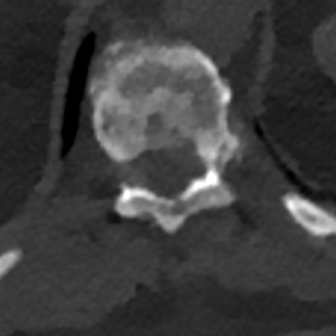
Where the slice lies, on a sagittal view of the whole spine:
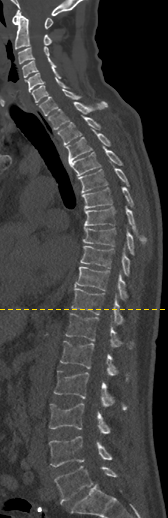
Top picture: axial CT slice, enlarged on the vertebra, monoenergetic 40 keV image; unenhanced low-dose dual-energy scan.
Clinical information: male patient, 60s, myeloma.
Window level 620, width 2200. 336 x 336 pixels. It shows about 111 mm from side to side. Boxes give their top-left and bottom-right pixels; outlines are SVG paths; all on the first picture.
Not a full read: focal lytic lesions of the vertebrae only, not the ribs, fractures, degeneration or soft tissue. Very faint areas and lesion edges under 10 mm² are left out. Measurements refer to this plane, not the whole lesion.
Level: T11.
T11 lies at x1=91 y1=46 x2=235 y2=231.
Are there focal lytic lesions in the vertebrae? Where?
Focal osteolytic lesion, 8 mm, at x1=145 y1=114 x2=161 y2=134.
Summary: one focal osteolytic lesion.